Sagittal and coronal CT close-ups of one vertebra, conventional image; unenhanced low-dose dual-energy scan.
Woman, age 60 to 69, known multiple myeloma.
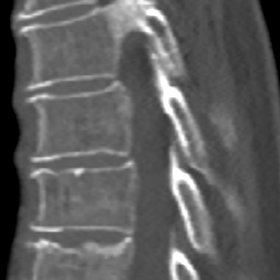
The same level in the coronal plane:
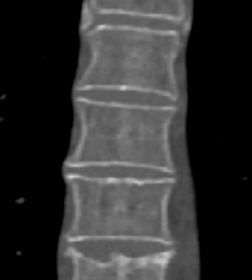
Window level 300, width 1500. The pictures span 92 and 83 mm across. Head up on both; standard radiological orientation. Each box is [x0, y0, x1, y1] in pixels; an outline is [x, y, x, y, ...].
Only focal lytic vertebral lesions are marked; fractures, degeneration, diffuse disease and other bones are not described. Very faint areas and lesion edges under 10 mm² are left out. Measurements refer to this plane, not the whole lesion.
Region: thoracic spine.
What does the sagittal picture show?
1.0 x 0.5 cm osteolytic lesion, at [75, 117, 92, 145]. 0.6 x 0.4 cm osteolytic lesion, at [45, 178, 56, 194].
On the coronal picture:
1.0 x 0.5 cm osteolytic lesion, at [99, 125, 115, 151]. 0.6 x 0.3 cm osteolytic lesion, at [99, 194, 108, 212].
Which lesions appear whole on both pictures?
Sagittal [75, 117, 92, 145] matches coronal [99, 125, 115, 151]; AP 6 mm, transverse 5 mm, craniocaudal 9 mm.